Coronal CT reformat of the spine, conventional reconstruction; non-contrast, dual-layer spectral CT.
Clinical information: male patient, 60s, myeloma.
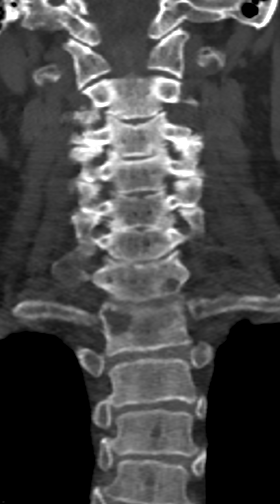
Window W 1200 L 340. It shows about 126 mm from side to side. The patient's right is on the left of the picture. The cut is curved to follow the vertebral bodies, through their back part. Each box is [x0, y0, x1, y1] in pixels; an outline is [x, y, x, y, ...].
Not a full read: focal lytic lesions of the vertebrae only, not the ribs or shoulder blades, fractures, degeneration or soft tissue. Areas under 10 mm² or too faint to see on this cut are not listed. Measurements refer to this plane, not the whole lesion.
The image shows C1 to T4.
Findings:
4 x 3 mm lytic lesion, at [143, 239, 149, 246]. Lytic lesion, 8 x 6 mm, at [163, 278, 177, 290]. Lytic lesion, 13 x 10 mm, outline [106, 311, 128, 314, 131, 316, 131, 323, 125, 330, 113, 332, 106, 321, 104, 315]. 8 x 4 mm lytic lesion, at [145, 469, 153, 484].
In all, four lytic lesions on this image. The largest measures 13 x 10 mm.